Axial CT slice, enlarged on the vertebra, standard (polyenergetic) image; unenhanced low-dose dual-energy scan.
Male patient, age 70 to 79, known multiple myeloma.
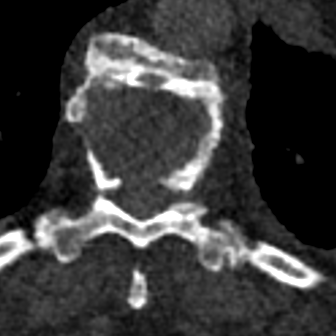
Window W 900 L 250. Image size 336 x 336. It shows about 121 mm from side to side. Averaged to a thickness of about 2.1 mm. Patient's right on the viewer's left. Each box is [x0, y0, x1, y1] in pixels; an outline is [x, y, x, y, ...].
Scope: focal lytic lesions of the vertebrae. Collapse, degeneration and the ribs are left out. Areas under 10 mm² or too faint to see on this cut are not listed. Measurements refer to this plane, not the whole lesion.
The slice lies in the thoracic spine.
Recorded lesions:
Lytic lesion, 45 mm, outline [96, 84, 115, 92, 123, 87, 169, 92, 190, 107, 200, 101, 206, 111, 200, 118, 205, 131, 195, 152, 183, 164, 169, 165, 166, 175, 158, 160, 126, 178, 110, 178, 93, 150, 95, 125, 85, 99]; mean about 0 HU.
In all, one lytic lesion on this image.